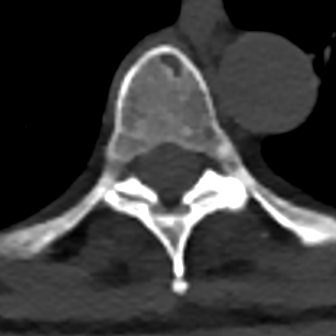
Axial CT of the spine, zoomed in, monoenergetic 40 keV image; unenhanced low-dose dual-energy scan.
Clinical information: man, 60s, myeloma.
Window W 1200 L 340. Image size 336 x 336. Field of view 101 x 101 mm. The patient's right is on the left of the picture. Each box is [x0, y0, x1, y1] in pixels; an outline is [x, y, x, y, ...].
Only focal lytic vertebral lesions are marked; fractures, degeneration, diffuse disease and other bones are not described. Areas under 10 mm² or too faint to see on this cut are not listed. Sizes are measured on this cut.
The slice lies in the thoracic spine.
Lesions:
- Focal osteolytic lesion, 8 x 5 mm, at [160, 55, 182, 76].